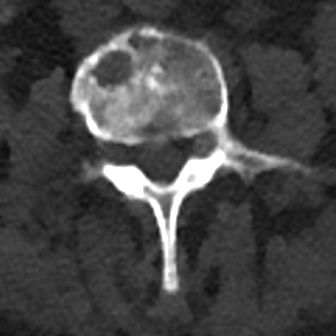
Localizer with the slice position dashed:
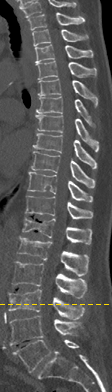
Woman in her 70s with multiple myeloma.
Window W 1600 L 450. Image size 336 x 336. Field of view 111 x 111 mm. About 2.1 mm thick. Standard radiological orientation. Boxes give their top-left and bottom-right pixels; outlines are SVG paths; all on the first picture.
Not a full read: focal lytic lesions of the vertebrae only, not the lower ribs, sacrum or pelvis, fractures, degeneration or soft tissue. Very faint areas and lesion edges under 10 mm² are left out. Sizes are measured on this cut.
First image: axial CT slice, enlarged on the vertebra, 40 keV virtual monoenergetic image; low-dose, no contrast.
This is L3.
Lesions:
15 by 10 mm osteolytic lesion, in 2 parts (size of the first), x1=89 y1=51 x2=130 y2=86 and x1=129 y1=36 x2=158 y2=46.